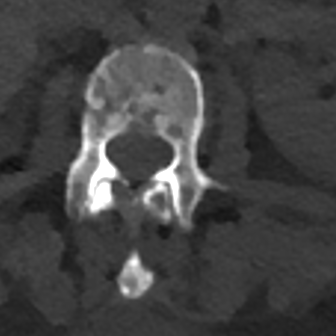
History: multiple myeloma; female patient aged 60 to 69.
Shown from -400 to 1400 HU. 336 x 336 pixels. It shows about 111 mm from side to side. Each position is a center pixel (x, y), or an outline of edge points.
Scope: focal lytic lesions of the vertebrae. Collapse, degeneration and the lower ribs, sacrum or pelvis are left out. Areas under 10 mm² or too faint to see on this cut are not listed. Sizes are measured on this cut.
Axial CT slice, enlarged on the vertebra, virtual monoenergetic reconstruction at 40 keV; low-dose, no contrast.
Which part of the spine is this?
The slice lies in the lumbar spine.
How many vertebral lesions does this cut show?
One focal osteolytic lesion.
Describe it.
Focal osteolytic lesion, 4 mm, at center (175, 131).